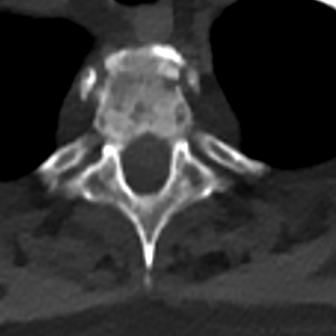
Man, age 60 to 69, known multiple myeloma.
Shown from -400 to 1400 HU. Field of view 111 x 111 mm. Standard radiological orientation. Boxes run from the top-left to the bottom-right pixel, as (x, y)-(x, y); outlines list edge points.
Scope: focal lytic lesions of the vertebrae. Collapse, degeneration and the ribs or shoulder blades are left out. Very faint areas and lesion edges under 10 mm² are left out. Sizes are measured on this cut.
Axial CT slice, enlarged on the vertebra, virtual monoenergetic reconstruction at 40 keV; low-dose technique without contrast.
Thoracic spine.
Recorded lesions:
| Label | Size on this cut | Position |
|---|---|---|
| osteolytic lesion | 5 mm | (164, 80)-(178, 90) |